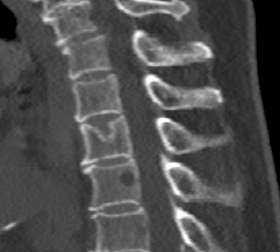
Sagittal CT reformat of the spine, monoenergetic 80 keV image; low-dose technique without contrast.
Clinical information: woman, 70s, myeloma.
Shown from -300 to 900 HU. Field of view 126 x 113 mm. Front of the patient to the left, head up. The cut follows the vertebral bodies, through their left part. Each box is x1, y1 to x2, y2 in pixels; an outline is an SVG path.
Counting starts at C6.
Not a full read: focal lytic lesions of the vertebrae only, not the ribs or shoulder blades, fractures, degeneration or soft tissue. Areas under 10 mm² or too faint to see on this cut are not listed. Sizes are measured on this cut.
The image shows C6 to T5.
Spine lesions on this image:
12 x 5 mm focal osteolytic lesion, at x1=153 y1=86 x2=176 y2=105. Focal osteolytic lesion, 7 x 3 mm, at x1=172 y1=141 x2=187 y2=147. Focal osteolytic lesion, 7 x 6 mm, at x1=119 y1=172 x2=133 y2=185.
Total: three focal osteolytic lesions. The largest measures 12 x 5 mm.